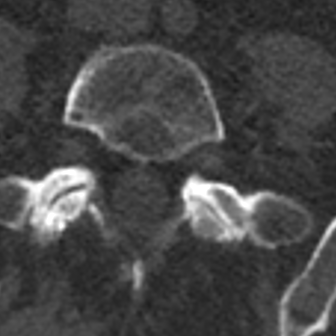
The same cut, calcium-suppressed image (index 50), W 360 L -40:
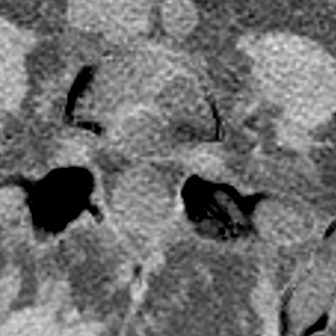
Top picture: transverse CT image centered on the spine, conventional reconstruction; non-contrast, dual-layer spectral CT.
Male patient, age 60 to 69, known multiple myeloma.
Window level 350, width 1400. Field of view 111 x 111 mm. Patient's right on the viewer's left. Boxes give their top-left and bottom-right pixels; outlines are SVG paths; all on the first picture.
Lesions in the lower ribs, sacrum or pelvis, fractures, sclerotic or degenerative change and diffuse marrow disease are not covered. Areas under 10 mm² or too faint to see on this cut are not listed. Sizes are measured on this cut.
The slice lies in the lumbar spine.
Vertebra: x1=50 y1=45 x2=230 y2=241.
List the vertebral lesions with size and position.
No lytic lesion was outlined on this cut.